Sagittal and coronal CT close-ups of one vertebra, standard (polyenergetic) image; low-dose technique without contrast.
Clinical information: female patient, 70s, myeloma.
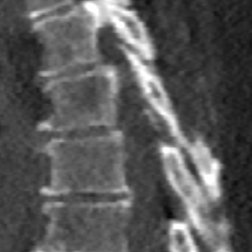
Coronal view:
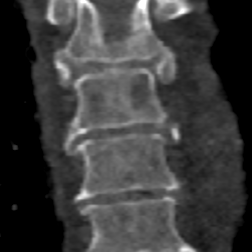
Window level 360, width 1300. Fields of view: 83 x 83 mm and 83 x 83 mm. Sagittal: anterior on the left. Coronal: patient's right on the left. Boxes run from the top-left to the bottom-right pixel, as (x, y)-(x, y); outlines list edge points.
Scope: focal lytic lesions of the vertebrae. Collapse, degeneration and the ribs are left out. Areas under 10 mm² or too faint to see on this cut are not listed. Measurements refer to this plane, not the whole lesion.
Thoracic spine.
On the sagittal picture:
| Label | Size on this cut | Position |
|---|---|---|
| focal lytic lesion | 11 mm, mean about 70 HU | outline (90, 77) (94, 77) (94, 89) (97, 95) (93, 109) (79, 106) (76, 99) (83, 97) (84, 87) (90, 87) (93, 84) |
| focal lytic lesion | 11 mm, mean about 90 HU | (59, 213)-(86, 239) |
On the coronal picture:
| Label | Size on this cut | Position |
|---|---|---|
| focal lytic lesion | 8 mm | (89, 94)-(103, 116) |
| focal lytic lesion | 9 mm | (131, 83)-(147, 107) |
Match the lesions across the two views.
Sagittal (76, 77)-(97, 109) matches coronal (131, 83)-(147, 107); AP 7 mm, transverse 5 mm, craniocaudal 11 mm.